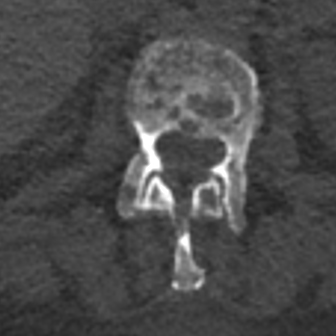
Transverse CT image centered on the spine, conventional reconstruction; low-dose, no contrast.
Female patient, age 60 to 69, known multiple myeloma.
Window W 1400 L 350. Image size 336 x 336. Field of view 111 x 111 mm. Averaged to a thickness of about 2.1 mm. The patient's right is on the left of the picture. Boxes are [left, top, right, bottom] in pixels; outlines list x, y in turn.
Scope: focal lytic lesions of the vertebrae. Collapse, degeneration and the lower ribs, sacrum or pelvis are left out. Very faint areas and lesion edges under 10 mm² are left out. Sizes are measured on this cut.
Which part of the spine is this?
The slice lies in the lumbar spine.
The vertebra's cross-section is at [116, 38, 260, 232].
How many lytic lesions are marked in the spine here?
One osteolytic lesion.
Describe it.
Osteolytic lesion, 6 mm, at [145, 74, 159, 90].